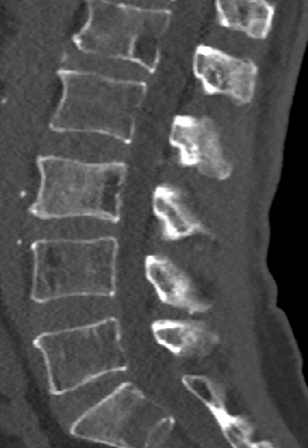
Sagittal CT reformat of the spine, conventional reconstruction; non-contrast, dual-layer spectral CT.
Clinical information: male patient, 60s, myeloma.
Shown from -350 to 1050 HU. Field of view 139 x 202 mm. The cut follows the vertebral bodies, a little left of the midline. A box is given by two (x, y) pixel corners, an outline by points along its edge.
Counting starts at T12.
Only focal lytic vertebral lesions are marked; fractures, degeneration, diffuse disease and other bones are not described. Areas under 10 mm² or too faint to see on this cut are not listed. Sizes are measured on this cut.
The image shows T12 to L5.
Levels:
T12: (215, 0)-(275, 38)
L1: (72, 0)-(256, 104)
L2: (50, 70)-(231, 178)
L3: (28, 156)-(205, 237)
L4: (30, 237)-(194, 310)
L5: (33, 317)-(216, 393)
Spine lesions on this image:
[{"label": "focal lytic lesion", "size": "1.6 x 1.0 cm", "location": "(135, 28)-(157, 62)"},
{"label": "focal lytic lesion", "size": "1.9 x 0.9 cm", "location": "(99, 171)-(118, 212)"},
{"label": "focal lytic lesion", "size": "1.0 x 0.7 cm", "location": "in 2 parts (size of the first), (46, 247)-(60, 267) and (49, 273)-(55, 287)"}]